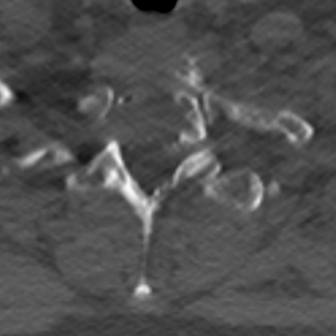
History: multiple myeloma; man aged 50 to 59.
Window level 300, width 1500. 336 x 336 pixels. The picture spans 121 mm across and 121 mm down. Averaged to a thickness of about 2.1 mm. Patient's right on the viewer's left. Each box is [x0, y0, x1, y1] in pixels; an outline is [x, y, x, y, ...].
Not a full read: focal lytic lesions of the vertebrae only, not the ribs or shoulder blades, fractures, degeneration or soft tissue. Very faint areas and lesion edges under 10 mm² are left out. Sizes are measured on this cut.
Axial CT of the spine, zoomed in, conventional reconstruction; low-dose, no contrast.
Cervical and thoracic spine.
Levels in the slice: C7, T1 and T2.
Spine lesions on this image:
60 by 43 mm focal lytic lesion, outline [119, 32, 157, 35, 183, 50, 185, 72, 169, 67, 157, 85, 177, 103, 188, 101, 191, 109, 183, 117, 191, 128, 135, 151, 123, 151, 115, 135, 107, 136, 85, 167, 87, 176, 102, 171, 93, 186, 68, 172, 75, 155, 46, 109, 76, 114, 96, 108, 100, 118, 110, 110, 114, 97, 108, 83, 75, 98, 63, 96, 62, 88, 79, 81].